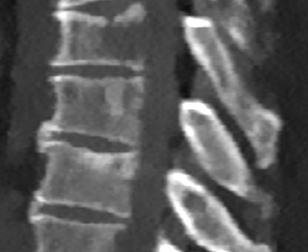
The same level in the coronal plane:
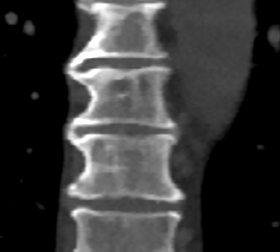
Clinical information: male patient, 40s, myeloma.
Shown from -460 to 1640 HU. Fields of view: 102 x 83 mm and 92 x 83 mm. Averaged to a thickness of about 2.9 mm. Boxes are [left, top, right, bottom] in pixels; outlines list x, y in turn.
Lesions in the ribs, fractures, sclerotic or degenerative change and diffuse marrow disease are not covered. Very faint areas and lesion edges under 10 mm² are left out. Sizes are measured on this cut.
Sagittal and coronal CT close-ups of one vertebra, monoenergetic 40 keV image; low-dose technique without contrast.
Region: thoracic spine.
Centered on T8. Neighbors in view: T6, T7, T9 and T10.
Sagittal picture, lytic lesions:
[{"label": "lytic lesion", "size": "19 mm", "location": "[96, 22, 146, 59]"},
{"label": "lytic lesion", "size": "6 mm", "location": "[64, 82, 77, 97]"},
{"label": "lytic lesion", "size": "7 mm", "location": "[123, 86, 137, 106]"},
{"label": "lytic lesion", "size": "partly visible", "location": "[114, 231, 127, 251]"}]
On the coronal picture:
[{"label": "lytic lesion", "size": "7 mm", "location": "[109, 80, 129, 91]"},
{"label": "lytic lesion", "size": "6 mm", "location": "[139, 74, 149, 91]"},
{"label": "lytic lesion", "size": "6 mm", "location": "[159, 216, 167, 231]"}]
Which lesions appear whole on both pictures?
Sagittal [64, 82, 77, 97] matches coronal [139, 74, 149, 91]; AP 4 mm, transverse 3 mm, craniocaudal 6 mm.